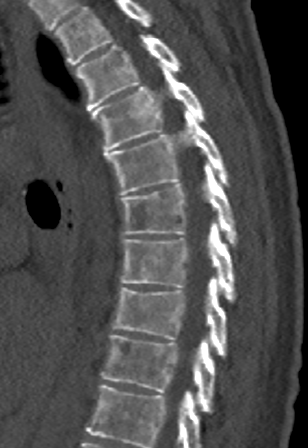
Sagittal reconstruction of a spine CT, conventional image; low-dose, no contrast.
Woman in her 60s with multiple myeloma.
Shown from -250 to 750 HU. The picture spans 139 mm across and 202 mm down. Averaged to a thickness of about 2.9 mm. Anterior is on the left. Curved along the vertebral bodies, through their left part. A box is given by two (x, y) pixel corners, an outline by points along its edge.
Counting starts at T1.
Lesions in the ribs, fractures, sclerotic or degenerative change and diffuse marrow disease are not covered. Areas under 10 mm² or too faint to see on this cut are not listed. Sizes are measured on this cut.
Levels shown: T1 to T10.
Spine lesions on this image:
- Focal osteolytic lesion, 1.3 x 0.7 cm, at (132, 202)-(146, 229); mean about 60 HU.
- Focal osteolytic lesion, 0.6 x 0.4 cm, at (121, 342)-(130, 354).